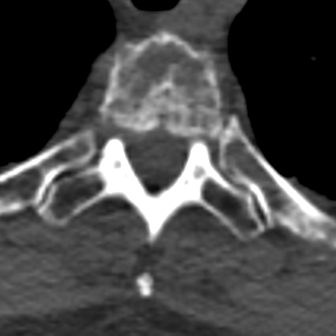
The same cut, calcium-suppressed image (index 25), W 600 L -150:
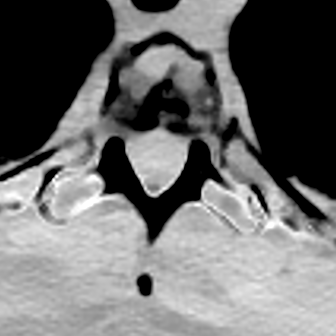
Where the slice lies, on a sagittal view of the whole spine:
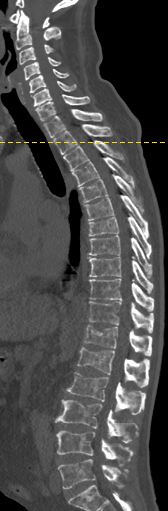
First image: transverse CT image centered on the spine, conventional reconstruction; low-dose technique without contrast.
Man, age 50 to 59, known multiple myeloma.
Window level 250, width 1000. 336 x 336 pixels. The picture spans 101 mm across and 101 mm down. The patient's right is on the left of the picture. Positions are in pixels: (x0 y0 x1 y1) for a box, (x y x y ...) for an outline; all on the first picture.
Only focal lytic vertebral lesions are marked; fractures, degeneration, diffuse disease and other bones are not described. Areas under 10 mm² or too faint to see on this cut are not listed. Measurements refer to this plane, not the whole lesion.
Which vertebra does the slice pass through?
The slice cuts parts of T2 and T3.
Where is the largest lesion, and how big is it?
26 by 15 mm focal lytic lesion, outline (167 45 180 48 192 60 202 64 203 67 197 74 196 87 192 91 186 91 182 85 177 85 175 72 180 64 170 63 149 84 148 91 142 97 132 97 131 87 134 80 123 87 118 75 132 70 133 78 141 79 135 65 138 58 151 48 163 48).